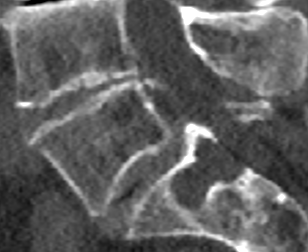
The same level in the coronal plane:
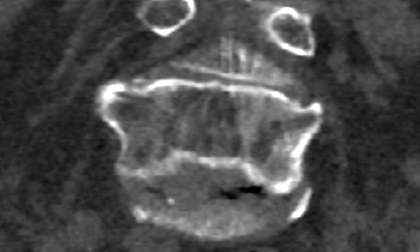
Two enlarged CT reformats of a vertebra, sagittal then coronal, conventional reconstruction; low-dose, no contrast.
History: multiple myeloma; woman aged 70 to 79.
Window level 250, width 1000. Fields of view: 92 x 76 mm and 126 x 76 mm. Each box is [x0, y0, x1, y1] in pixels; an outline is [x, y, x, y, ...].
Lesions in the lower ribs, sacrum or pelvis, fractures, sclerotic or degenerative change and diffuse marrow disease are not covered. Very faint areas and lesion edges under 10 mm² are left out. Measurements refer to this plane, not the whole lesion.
The pictures show the lumbar spine.
The pictures are centered on L5. Neighbors in view: L4.
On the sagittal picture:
Focal lytic lesion, 11 mm, at [113, 92, 142, 125]; attenuation near -10 HU.
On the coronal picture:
11 mm focal lytic lesion, at [207, 93, 236, 125]; attenuation near -10 HU. 14 mm focal lytic lesion, at [251, 121, 280, 162]; attenuation near 20 HU.
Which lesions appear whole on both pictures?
The lesion at [113, 92, 142, 125] (sagittal) is the one at [207, 93, 236, 125] (coronal): 9 mm front to back, 9 mm side to side, 10 mm tall.